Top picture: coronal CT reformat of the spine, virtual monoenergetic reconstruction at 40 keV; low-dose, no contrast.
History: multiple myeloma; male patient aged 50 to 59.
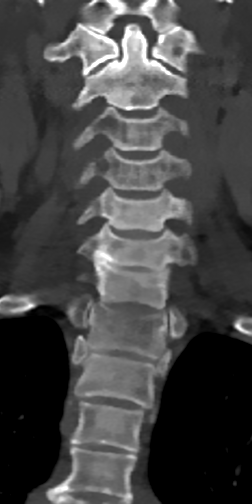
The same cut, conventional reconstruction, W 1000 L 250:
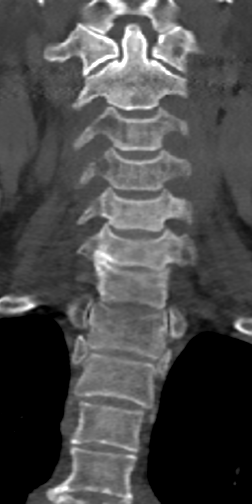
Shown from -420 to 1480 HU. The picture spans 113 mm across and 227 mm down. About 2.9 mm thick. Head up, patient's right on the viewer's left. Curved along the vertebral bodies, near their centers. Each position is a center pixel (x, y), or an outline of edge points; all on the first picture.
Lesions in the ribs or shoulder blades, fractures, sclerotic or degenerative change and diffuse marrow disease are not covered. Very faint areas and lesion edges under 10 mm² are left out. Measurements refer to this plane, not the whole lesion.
Vertebrae in view: C1 to T5.
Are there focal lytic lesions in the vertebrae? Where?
| Label | Size on this cut | Position |
|---|---|---|
| osteolytic lesion | 1.2 x 0.7 cm | center (106, 125) |
| osteolytic lesion | 0.8 x 0.6 cm | center (143, 327) |
| osteolytic lesion | 0.6 x 0.6 cm | center (141, 392) |
| osteolytic lesion | 0.8 x 0.4 cm | center (89, 417) |